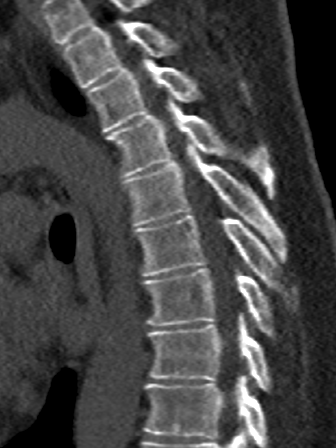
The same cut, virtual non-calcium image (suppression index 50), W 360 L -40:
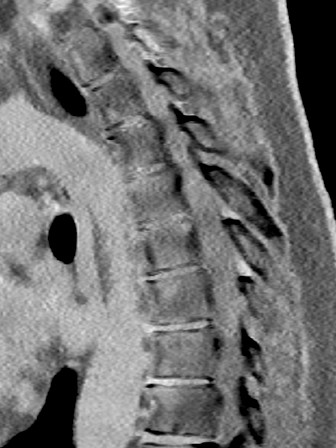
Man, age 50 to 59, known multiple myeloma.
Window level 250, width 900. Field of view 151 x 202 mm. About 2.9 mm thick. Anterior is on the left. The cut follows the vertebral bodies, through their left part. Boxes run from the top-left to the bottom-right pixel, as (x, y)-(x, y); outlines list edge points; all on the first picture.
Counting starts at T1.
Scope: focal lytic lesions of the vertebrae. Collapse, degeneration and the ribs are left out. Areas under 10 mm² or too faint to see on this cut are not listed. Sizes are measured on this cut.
First image: spine CT, sagittal reformat, standard (polyenergetic) image; low-dose technique without contrast.
Vertebrae in view: T1 to T10.
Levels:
T1: (42, 0)-(150, 42)
T2: (64, 22)-(171, 88)
T3: (88, 60)-(195, 131)
T4: (107, 101)-(273, 197)
T5: (123, 146)-(286, 259)
T6: (135, 216)-(295, 305)
T7: (144, 270)-(272, 335)
T8: (148, 315)-(269, 389)
T9: (144, 377)-(267, 447)
T10: (142, 433)-(245, 447)
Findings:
[{"label": "focal osteolytic lesion", "size": "partly shown", "location": "(49, 0)-(67, 12)"},
{"label": "focal osteolytic lesion", "size": "7 x 4 mm", "location": "(107, 107)-(117, 118)"},
{"label": "focal osteolytic lesion", "size": "9 x 5 mm", "location": "(192, 283)-(202, 302)"},
{"label": "focal osteolytic lesion", "size": "7 x 6 mm", "location": "(161, 360)-(173, 373)"}]